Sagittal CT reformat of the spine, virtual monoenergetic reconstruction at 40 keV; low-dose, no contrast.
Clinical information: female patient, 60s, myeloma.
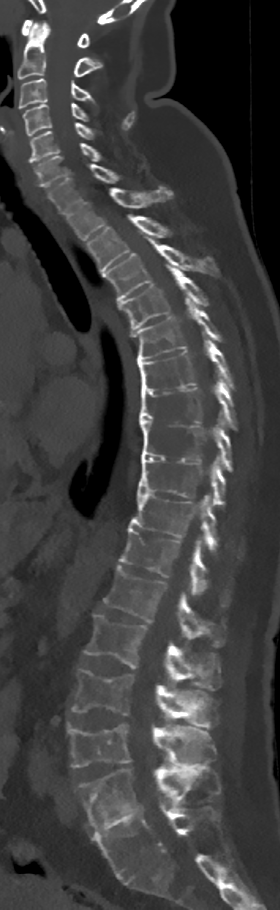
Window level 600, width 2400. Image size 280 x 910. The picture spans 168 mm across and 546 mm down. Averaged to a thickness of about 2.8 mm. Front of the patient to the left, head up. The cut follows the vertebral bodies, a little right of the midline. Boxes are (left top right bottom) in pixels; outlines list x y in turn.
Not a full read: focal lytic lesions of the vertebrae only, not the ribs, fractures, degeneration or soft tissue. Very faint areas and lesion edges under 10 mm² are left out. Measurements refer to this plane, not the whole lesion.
Vertebrae in view: C1 to L5.
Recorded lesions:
| Finding | Size | Location |
|---|---|---|
| focal osteolytic lesion | 6 by 4 mm | (28 50 35 58) |
| focal osteolytic lesion | 12 by 5 mm | seen as 2 separate areas, of which the first was measured, (131 302 141 321) and (142 298 152 312) |
| focal osteolytic lesion | 7 by 5 mm | (158 339 168 348) |
| focal osteolytic lesion | 28 by 18 mm | seen as 2 separate areas, of which the first was measured, outline (153 426 183 428 193 436 193 444 187 447 180 456 167 456 159 453 149 443 149 432) and outline (169 395 184 396 186 401 184 415 187 419 185 421 180 421 178 419 155 419 153 413 148 410 147 397 159 398) |
| focal osteolytic lesion | 23 by 13 mm | (147 464 184 485) |
| focal osteolytic lesion | 14 by 6 mm | (144 500 154 522) |
| focal osteolytic lesion | 14 by 8 mm | (76 736 90 756) |
| focal osteolytic lesion | 12 by 9 mm | (107 774 125 789) |
| focal osteolytic lesion | 9 by 7 mm | (204 775 215 789) |
| focal osteolytic lesion | 10 by 5 mm | (141 829 151 842) |